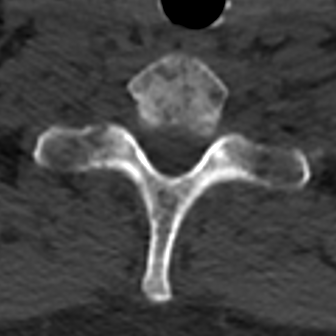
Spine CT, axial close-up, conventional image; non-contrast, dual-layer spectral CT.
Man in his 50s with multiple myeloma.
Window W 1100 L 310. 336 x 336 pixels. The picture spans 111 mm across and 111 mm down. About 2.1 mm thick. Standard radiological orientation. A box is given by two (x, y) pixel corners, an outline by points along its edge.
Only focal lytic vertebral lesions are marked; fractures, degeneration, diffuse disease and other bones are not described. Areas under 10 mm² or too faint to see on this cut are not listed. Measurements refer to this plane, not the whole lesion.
Cervical and thoracic spine.
Levels in the slice: C7 and T1.
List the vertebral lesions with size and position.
- Osteolytic lesion, 16 x 8 mm, outline (263, 152) (275, 158) (287, 158) (289, 170) (301, 172) (302, 175) (290, 182) (271, 174) (258, 175) (256, 159).